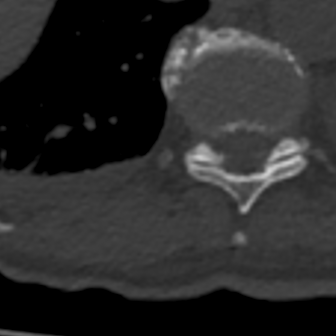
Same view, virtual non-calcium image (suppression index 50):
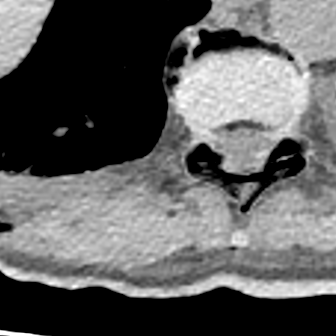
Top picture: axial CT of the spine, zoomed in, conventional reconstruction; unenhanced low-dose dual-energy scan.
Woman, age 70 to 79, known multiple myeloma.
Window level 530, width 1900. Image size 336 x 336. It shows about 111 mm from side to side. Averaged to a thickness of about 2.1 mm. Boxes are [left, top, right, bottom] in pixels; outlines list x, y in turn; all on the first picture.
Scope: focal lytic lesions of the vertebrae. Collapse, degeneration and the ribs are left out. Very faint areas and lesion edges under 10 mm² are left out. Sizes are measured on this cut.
Thoracic spine.
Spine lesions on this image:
No focal lytic lesion is marked on this image.